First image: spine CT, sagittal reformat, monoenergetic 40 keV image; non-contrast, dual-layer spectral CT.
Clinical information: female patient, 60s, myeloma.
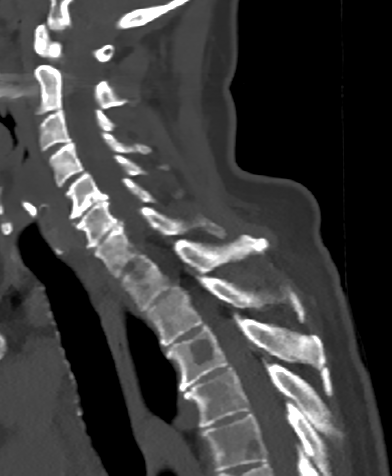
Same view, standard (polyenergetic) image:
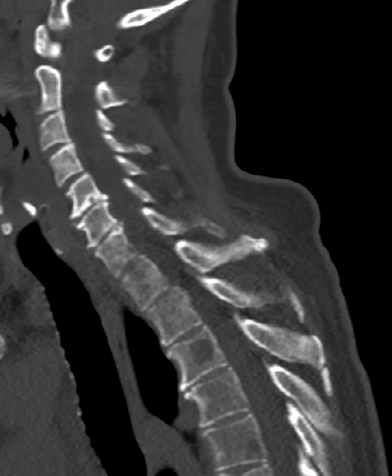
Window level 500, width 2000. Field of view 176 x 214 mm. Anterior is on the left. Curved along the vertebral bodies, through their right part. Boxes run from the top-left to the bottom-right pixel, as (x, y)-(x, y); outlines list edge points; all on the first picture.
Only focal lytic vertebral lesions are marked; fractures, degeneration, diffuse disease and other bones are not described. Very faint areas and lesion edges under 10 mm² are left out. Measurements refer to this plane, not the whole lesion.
Levels shown: C1 to T6.
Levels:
C1: (34, 24)-(114, 61)
C2: (34, 64)-(124, 113)
C3: (41, 110)-(111, 149)
C4: (50, 134)-(150, 184)
C5: (67, 155)-(141, 218)
C6: (76, 179)-(151, 247)
C7: (95, 207)-(222, 275)
T1: (123, 235)-(266, 309)
T2: (147, 278)-(304, 345)
T3: (168, 320)-(331, 394)
T4: (184, 364)-(336, 430)
T5: (204, 403)-(328, 475)
T6: (219, 452)-(318, 475)
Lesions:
[{"label": "osteolytic lesion", "size": "5 x 3 mm", "location": "(132, 271)-(142, 278)"},
{"label": "osteolytic lesion", "size": "12 x 9 mm", "location": "(191, 340)-(211, 364)"},
{"label": "osteolytic lesion", "size": "9 x 6 mm", "location": "(247, 440)-(259, 458)"}]